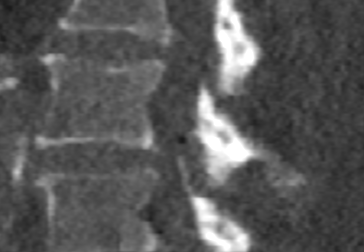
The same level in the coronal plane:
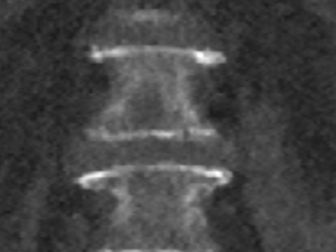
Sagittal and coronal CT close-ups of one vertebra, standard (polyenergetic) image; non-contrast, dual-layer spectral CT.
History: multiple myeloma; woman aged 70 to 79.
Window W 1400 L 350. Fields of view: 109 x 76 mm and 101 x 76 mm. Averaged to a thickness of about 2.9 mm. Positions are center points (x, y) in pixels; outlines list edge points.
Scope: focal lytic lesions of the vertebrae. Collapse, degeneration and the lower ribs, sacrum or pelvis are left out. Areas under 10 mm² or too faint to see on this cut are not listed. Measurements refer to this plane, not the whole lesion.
The pictures show the lumbar spine.
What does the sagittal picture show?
1.1 x 0.6 cm osteolytic lesion, outline (56, 108) (69, 108) (70, 117) (66, 130) (57, 137) (49, 137) (45, 135) (46, 126) (54, 118).
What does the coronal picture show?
1.2 x 0.9 cm osteolytic lesion, outline (131, 99) (157, 99) (163, 103) (163, 113) (154, 124) (154, 128) (132, 129) (130, 119) (136, 111) (129, 102).
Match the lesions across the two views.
Sagittal center (57, 122) matches coronal center (146, 114); AP 8 mm, transverse 10 mm, craniocaudal 9 mm.